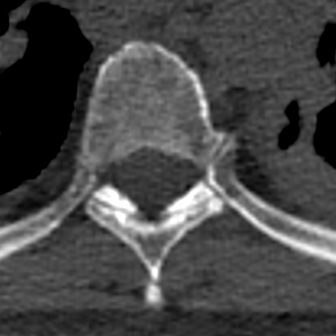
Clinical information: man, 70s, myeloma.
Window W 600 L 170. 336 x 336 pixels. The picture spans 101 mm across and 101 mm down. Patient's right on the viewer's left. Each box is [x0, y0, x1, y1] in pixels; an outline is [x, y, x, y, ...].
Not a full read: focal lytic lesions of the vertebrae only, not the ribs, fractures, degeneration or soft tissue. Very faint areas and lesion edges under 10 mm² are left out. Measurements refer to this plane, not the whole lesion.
Spine CT, axial close-up, virtual monoenergetic reconstruction at 120 keV; low-dose technique without contrast.
Thoracic spine.
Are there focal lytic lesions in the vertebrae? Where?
| Label | Size on this cut | Position |
|---|---|---|
| osteolytic lesion | 7 x 4 mm | [92, 120, 114, 135] |